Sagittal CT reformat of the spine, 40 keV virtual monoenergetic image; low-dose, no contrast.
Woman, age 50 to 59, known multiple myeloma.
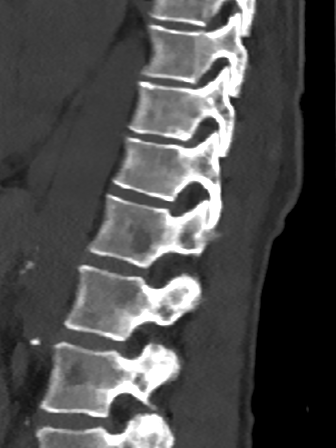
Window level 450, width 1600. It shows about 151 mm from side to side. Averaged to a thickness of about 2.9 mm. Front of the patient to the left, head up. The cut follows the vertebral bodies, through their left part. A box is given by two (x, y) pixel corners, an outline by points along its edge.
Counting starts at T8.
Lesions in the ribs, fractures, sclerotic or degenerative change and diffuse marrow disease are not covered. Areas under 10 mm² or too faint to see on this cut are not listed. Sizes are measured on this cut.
Levels shown: T8 to L3.
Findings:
Osteolytic lesion, 14 by 10 mm, at (128, 226)-(151, 253). Osteolytic lesion, 5 by 4 mm, at (180, 233)-(189, 242). Osteolytic lesion, 11 by 8 mm, at (65, 364)-(83, 384).
In all, three osteolytic lesions on this image. The largest measures 14 by 10 mm.